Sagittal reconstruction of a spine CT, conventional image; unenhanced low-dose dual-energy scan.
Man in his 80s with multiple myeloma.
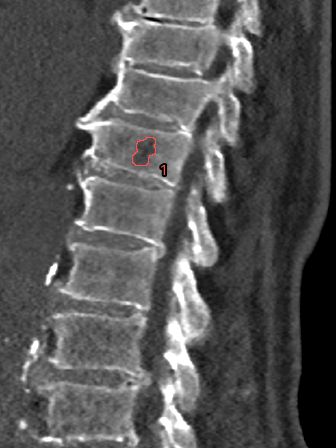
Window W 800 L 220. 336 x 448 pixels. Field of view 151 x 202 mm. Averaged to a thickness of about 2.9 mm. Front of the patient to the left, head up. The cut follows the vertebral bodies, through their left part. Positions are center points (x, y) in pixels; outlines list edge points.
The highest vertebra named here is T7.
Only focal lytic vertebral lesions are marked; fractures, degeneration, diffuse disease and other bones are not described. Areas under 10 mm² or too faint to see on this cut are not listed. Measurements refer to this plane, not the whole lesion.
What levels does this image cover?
Vertebrae in view: T7 to L2.
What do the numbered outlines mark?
1. 14 mm focal osteolytic lesion, at center (143, 151).